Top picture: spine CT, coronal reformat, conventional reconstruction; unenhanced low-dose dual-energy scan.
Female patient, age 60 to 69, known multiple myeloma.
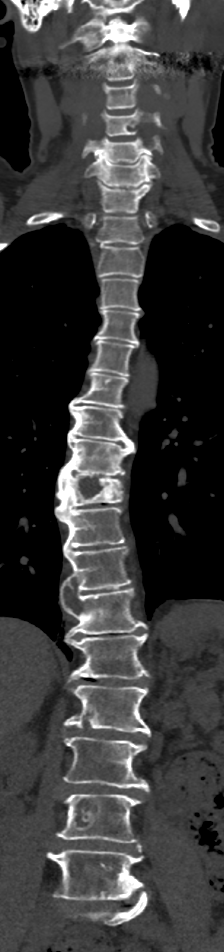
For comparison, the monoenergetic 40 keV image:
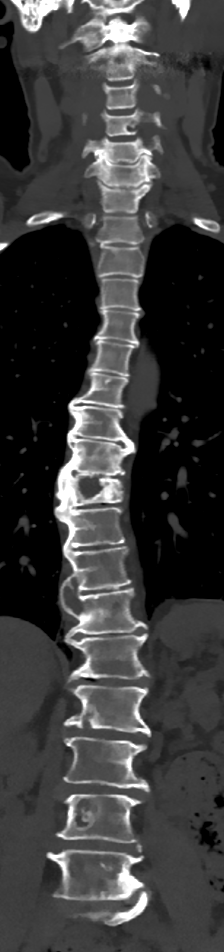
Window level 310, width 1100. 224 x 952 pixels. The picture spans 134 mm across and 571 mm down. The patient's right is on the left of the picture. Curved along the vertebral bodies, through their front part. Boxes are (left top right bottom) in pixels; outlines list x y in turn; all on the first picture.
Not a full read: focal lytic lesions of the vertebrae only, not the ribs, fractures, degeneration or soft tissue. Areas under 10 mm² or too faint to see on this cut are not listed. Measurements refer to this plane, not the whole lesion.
Vertebrae in view: C1 to L5.
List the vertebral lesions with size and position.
14 mm focal lytic lesion, at (79 477 101 497); about 30 HU inside. 22 mm focal lytic lesion, outline (73 577 76 578 75 581 77 584 75 593 76 598 80 602 89 601 91 603 84 604 84 609 80 613 76 613 66 604 64 598 64 588 69 587 72 590 74 588 71 584 71 580); about 40 HU inside. 5 mm focal lytic lesion, at (112 602 119 608). 18 mm focal lytic lesion, at (76 799 90 826); about 70 HU inside. 6 mm focal lytic lesion, at (98 879 106 885).
In all, five focal lytic lesions on this image. The largest measures 22 mm.